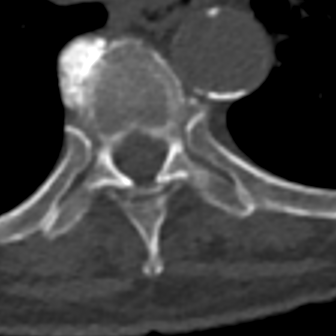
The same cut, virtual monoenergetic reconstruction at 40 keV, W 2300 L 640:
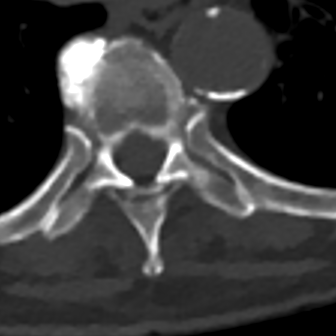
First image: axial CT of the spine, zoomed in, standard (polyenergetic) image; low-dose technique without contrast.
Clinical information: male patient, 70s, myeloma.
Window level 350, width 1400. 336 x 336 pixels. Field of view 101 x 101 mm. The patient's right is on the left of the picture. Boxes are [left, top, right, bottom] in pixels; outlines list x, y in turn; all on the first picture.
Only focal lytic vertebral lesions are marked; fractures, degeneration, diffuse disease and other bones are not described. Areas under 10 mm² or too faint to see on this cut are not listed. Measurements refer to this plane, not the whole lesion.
Region: thoracic spine.
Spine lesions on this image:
No focal lytic lesion is marked on this image.